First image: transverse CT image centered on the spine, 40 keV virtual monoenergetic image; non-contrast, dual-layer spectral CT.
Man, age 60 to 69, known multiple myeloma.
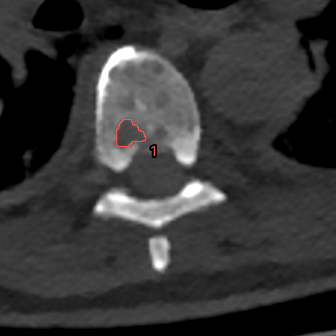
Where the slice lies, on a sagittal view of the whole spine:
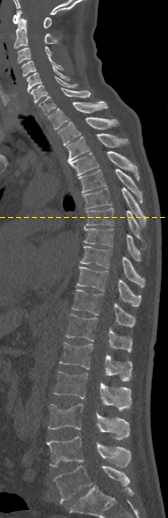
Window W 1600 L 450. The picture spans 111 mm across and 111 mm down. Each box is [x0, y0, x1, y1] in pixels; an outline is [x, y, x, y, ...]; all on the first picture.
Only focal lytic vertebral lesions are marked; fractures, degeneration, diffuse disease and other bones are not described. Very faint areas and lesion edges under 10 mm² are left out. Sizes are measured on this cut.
Levels in the slice: T6 and T7.
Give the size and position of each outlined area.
1. 10 mm osteolytic lesion, outline [124, 120, 130, 120, 131, 124, 142, 132, 144, 139, 132, 140, 127, 145, 118, 145, 117, 130].